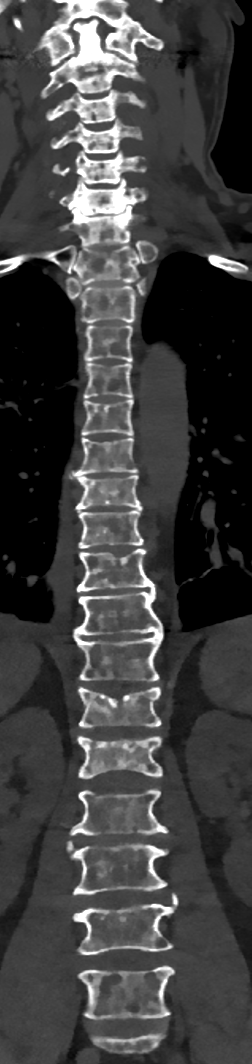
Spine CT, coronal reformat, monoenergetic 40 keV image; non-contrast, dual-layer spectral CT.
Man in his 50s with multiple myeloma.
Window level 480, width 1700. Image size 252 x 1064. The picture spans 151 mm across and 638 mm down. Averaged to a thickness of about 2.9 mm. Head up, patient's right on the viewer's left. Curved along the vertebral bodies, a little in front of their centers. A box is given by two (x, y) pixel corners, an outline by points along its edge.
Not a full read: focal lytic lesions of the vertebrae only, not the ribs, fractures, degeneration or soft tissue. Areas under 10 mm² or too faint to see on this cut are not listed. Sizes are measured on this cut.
The image shows C1 to L5.
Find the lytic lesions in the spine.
Lytic lesion, 17 x 8 mm, at (77, 63)-(103, 79).
Lytic lesion, 6 x 4 mm, at (99, 196)-(108, 203).
Lytic lesion, 9 x 5 mm, at (81, 224)-(88, 238).
Lytic lesion, 10 x 6 mm, at (99, 228)-(114, 239).
Lytic lesion, 16 x 8 mm, seen as 2 separate areas, of which the first was measured, (120, 252)-(134, 277) and (92, 258)-(104, 271).
Lytic lesion, 16 x 9 mm, seen as 3 separate areas, of which the first was measured, (115, 292)-(130, 317), (97, 293)-(108, 310) and (85, 306)-(90, 316).
Lytic lesion, 20 x 13 mm, seen as 2 separate areas, of which the first was measured, (91, 329)-(114, 355) and (110, 328)-(127, 355).
Lytic lesion, 13 x 7 mm, seen as 2 separate areas, of which the first was measured, (107, 379)-(125, 390) and (93, 376)-(103, 392).
Lytic lesion, 17 x 13 mm, seen as 2 separate areas, of which the first was measured, (106, 404)-(127, 428) and (88, 415)-(101, 428).
Lytic lesion, 13 x 9 mm, at (87, 445)-(104, 462).
Lytic lesion, 6 x 5 mm, at (118, 488)-(125, 496).
Lytic lesion, 22 x 13 mm, outline (114, 517) (122, 521) (117, 524) (120, 530) (123, 530) (126, 527) (125, 519) (130, 524) (131, 529) (128, 533) (130, 537) (127, 541) (122, 541) (122, 534) (115, 534) (105, 525) (98, 522) (101, 520) (106, 520).
Lytic lesion, 16 x 8 mm, seen as 3 separate areas, of which the first was measured, (126, 555)-(141, 580), (90, 570)-(118, 583) and (87, 556)-(97, 569).
Lytic lesion, 43 x 20 mm, outline (110, 599) (121, 600) (123, 602) (122, 614) (133, 619) (137, 618) (136, 614) (139, 612) (132, 605) (136, 602) (141, 603) (155, 624) (148, 622) (143, 628) (122, 628) (117, 631) (111, 631) (110, 625) (116, 623) (117, 619) (114, 617) (112, 620) (103, 619) (105, 614) (109, 616) (117, 614) (115, 609) (110, 609) (102, 610) (97, 615) (98, 628) (95, 629) (91, 626) (90, 617) (93, 612) (88, 607) (88, 602) (97, 600) (99, 604) (107, 604).
Lytic lesion, 27 x 12 mm, seen as 3 separate areas, of which the first was measured, outline (136, 644) (146, 644) (151, 646) (149, 655) (144, 659) (144, 662) (140, 662) (142, 659) (141, 658) (133, 657) (126, 661) (124, 665) (119, 665) (115, 667) (111, 666) (113, 659) (112, 657) (114, 654) (107, 652) (109, 648) (125, 648) (124, 653) (120, 656) (133, 656) (135, 651) (134, 645), (87, 645)-(105, 676) and (145, 670)-(151, 678).
Lytic lesion, 7 x 4 mm, at (95, 696)-(105, 704).
Lytic lesion, 10 x 7 mm, at (137, 696)-(149, 710).
Lytic lesion, 5 x 3 mm, at (147, 764)-(154, 769).
Lytic lesion, 25 x 18 mm, seen as 2 separate areas, of which the first was measured, outline (86, 795) (89, 795) (94, 800) (92, 802) (92, 805) (94, 807) (98, 807) (99, 804) (102, 802) (101, 800) (103, 799) (114, 798) (116, 800) (116, 803) (112, 805) (113, 807) (108, 810) (109, 815) (100, 817) (109, 825) (109, 828) (103, 832) (98, 830) (98, 825) (94, 825) (89, 820) (90, 805) (88, 799) (85, 797) and (139, 795)-(152, 804).
Lytic lesion, 42 x 24 mm, outline (126, 848) (130, 848) (135, 853) (139, 850) (144, 852) (147, 858) (148, 882) (139, 885) (130, 885) (127, 881) (125, 884) (114, 882) (114, 876) (108, 871) (111, 871) (116, 865) (101, 857) (92, 864) (95, 868) (95, 881) (99, 885) (108, 886) (87, 888) (86, 875) (89, 867) (85, 862) (87, 852) (90, 849) (109, 851) (112, 855) (119, 854).
Lytic lesion, 27 x 15 mm, seen as 2 separate areas, of which the first was measured, outline (92, 913) (96, 913) (98, 915) (97, 918) (100, 921) (107, 923) (104, 926) (108, 931) (110, 931) (112, 928) (130, 928) (131, 929) (128, 935) (113, 939) (109, 944) (103, 942) (103, 940) (98, 937) (93, 937) (91, 935) (93, 926) (89, 921) (89, 916) and (136, 921)-(146, 930).
Lytic lesion, 7 x 6 mm, at (156, 938)-(166, 947).
Lytic lesion, 28 x 12 mm, outline (112, 973) (117, 973) (120, 976) (120, 981) (116, 984) (113, 984) (110, 988) (111, 994) (106, 1001) (108, 1011) (105, 1014) (95, 1014) (96, 1006) (98, 1003) (98, 996) (100, 992) (99, 986) (101, 983) (101, 978) (106, 975) (111, 975).
Lytic lesion, 20 x 10 mm, seen as 2 separate areas, of which the first was measured, (126, 995)-(158, 1012) and (144, 972)-(159, 991).